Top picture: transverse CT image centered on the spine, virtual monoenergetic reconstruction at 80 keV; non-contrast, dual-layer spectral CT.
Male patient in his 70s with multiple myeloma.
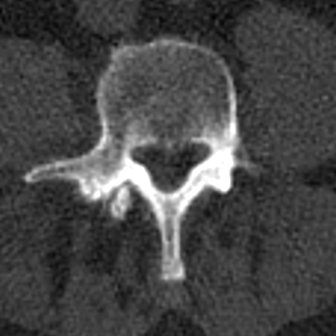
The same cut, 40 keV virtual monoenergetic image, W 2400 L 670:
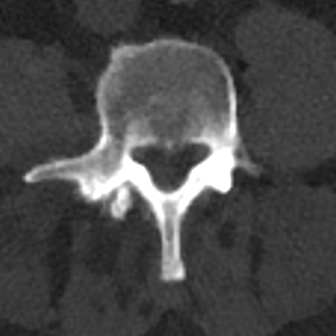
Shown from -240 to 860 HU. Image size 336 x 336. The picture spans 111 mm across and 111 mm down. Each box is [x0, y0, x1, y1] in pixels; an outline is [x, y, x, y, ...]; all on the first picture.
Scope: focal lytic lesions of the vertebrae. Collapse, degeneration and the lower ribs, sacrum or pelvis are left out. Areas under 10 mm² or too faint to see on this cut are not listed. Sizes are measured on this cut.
Region: lumbar spine.
The vertebra's cross-section is at [26, 40, 250, 279].
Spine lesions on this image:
No lytic lesion is recorded on this cut.